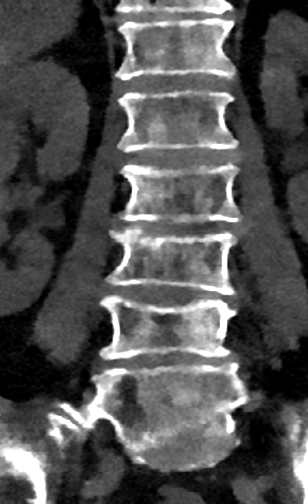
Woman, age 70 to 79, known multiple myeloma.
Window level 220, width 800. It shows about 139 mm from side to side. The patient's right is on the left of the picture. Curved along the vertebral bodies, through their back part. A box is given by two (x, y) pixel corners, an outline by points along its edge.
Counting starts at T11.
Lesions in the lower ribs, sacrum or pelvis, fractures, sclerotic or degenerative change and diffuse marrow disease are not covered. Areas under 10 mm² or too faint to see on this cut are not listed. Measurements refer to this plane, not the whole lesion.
Coronal reconstruction of a spine CT, virtual monoenergetic reconstruction at 40 keV; non-contrast, dual-layer spectral CT.
Vertebrae in view: T11 to L5.
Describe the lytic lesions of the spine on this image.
Lytic lesion, 0.9 x 0.3 cm, at (132, 44)-(142, 62). Lytic lesion, 1.3 x 0.7 cm, at (203, 242)-(219, 269). 1.3 x 0.9 cm lytic lesion, at (119, 307)-(138, 335). 1.3 x 1.0 cm lytic lesion, at (152, 314)-(179, 335). Lytic lesion, 2.3 x 1.3 cm, at (113, 376)-(142, 427).
In all, five lytic lesions on this image. Largest: 2.3 x 1.3 cm.